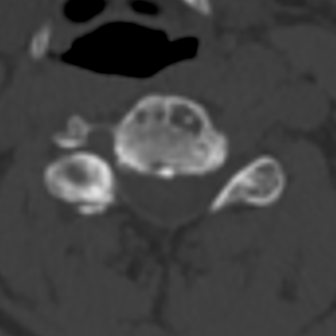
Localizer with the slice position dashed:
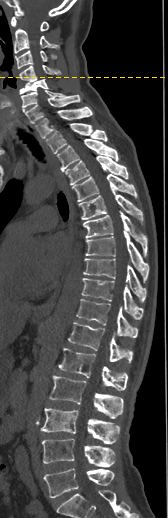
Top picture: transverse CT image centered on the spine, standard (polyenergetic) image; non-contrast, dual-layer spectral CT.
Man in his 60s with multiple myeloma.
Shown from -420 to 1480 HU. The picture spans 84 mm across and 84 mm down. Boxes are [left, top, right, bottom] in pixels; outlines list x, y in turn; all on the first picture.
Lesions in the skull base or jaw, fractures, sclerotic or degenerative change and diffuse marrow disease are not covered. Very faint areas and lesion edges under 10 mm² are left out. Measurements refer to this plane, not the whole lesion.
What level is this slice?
Levels in the slice: C4 and C5.
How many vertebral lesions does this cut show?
One osteolytic lesion.
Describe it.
- 0.8 x 0.5 cm osteolytic lesion, at [171, 108, 199, 133].